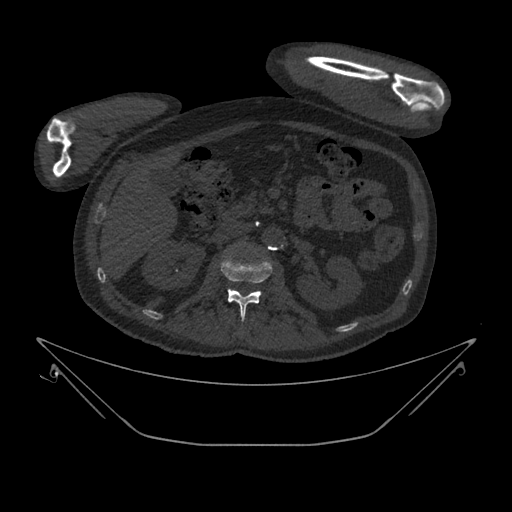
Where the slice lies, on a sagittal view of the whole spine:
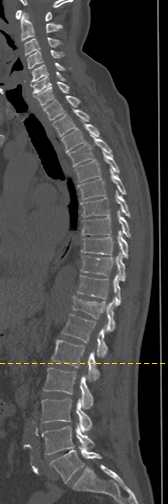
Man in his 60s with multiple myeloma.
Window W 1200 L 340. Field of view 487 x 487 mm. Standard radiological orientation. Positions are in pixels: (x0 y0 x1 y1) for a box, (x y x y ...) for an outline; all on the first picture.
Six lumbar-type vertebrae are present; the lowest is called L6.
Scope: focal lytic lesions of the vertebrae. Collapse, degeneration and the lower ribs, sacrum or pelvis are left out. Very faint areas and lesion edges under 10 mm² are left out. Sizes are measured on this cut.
First image: transverse CT image of the body, conventional image; unenhanced low-dose dual-energy scan.
The slice passes through L2.
L2 lies at (221 261 271 320).
Recorded lesions:
No lytic lesion is recorded on this cut.